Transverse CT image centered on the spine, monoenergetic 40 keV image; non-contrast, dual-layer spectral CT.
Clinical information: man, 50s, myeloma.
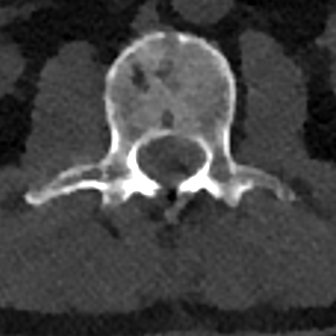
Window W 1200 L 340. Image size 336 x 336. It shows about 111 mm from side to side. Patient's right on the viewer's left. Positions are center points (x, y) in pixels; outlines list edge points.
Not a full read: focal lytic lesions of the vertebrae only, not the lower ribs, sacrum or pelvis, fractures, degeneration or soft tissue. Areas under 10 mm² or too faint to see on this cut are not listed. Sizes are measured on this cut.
Lumbar spine.
Level: L2.
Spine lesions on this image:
9 by 5 mm osteolytic lesion, at center (140, 77). Osteolytic lesion, 6 by 4 mm, at center (167, 117).
Summary: two osteolytic lesions. The largest measures 9 by 5 mm.